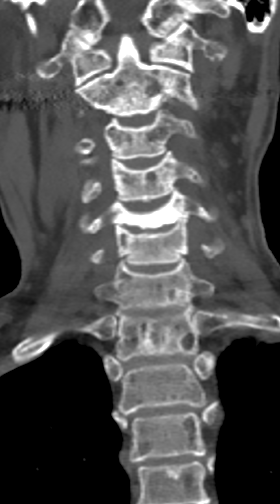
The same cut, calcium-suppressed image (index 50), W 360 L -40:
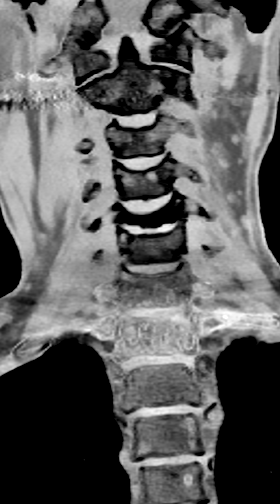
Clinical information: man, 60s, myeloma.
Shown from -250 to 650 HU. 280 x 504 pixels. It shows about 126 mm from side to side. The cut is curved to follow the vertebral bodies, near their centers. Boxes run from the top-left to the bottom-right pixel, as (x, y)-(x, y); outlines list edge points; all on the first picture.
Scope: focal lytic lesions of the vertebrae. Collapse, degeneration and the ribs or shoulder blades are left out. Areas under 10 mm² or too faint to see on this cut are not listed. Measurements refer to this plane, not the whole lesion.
First image: spine CT, coronal reformat, monoenergetic 80 keV image; non-contrast, dual-layer spectral CT.
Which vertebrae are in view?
The image shows C1 to T4.
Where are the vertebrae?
C1: (36, 23)-(226, 84)
C2: (75, 37)-(196, 115)
C3: (75, 110)-(194, 159)
C4: (82, 152)-(202, 201)
C5: (83, 190)-(212, 233)
C6: (91, 222)-(222, 265)
C7: (96, 259)-(213, 309)
T1: (117, 306)-(198, 360)
T2: (119, 364)-(206, 413)
T3: (130, 413)-(205, 460)
T4: (138, 462)-(209, 503)
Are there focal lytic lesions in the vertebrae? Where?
- Lytic lesion, 5 x 4 mm, at (148, 81)-(159, 91).
- Lytic lesion, 11 x 5 mm, at (147, 127)-(167, 142).
- Lytic lesion, 4 x 4 mm, at (147, 172)-(155, 180).
- Lytic lesion, 7 x 4 mm, at (127, 327)-(136, 340).
- Lytic lesion, 7 x 5 mm, at (182, 333)-(194, 348).
- Lytic lesion, 6 x 5 mm, at (138, 443)-(150, 453).
- Lytic lesion, 11 x 5 mm, at (184, 417)-(195, 440).